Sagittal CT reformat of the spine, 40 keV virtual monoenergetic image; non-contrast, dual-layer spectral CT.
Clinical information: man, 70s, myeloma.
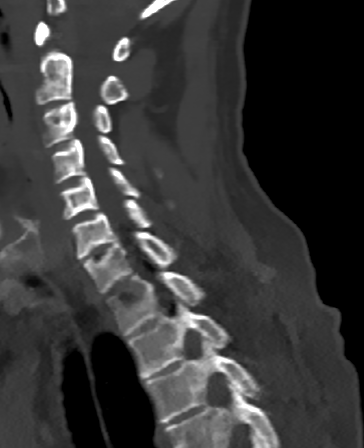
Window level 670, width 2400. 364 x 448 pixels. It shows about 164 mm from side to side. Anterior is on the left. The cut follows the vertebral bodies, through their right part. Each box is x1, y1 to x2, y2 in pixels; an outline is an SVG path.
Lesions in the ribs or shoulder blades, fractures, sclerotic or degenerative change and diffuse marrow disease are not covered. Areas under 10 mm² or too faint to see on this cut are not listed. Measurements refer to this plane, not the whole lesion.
The image shows C1 to T4.
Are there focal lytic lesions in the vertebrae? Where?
Focal lytic lesion, 7 x 6 mm, at x1=119 y1=292 x2=133 y2=304.
Total: one focal lytic lesion.